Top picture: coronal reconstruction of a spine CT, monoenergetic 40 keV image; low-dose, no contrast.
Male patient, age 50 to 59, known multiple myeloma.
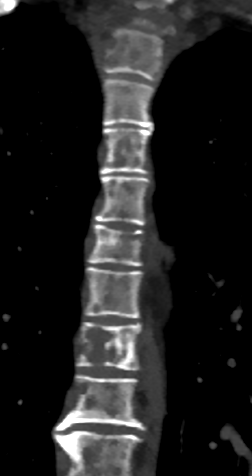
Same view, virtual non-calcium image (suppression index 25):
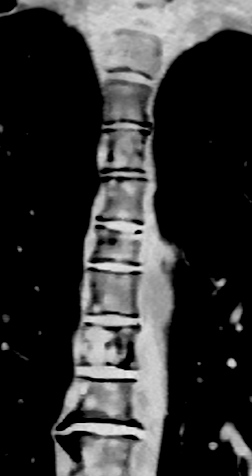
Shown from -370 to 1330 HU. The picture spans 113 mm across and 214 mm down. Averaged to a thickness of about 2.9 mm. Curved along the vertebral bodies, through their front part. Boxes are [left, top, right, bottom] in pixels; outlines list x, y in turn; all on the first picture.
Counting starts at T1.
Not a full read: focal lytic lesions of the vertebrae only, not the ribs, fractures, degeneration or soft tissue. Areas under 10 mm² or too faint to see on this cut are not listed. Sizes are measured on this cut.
Vertebrae in view: T1 to T10.
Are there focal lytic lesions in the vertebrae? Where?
[{"label": "osteolytic lesion", "size": "partly shown", "location": "in 2 parts, outline [84, 0, 134, 0, 139, 10, 157, 7, 160, 13, 173, 13, 175, 20, 157, 33, 148, 33, 142, 29, 155, 30, 154, 22, 131, 16, 126, 25, 118, 25, 114, 29, 114, 46, 105, 51, 108, 61, 118, 64, 104, 62, 98, 68, 91, 59, 91, 38, 81, 31, 78, 24, 79, 17, 87, 9] and outline [163, 33, 166, 34, 167, 39, 172, 39, 175, 42, 173, 46, 177, 54, 169, 62, 169, 66, 164, 71, 162, 77, 154, 77, 153, 75, 161, 69, 163, 63, 162, 49, 164, 40, 160, 36]"},
{"label": "osteolytic lesion", "size": "14 x 7 mm", "location": "outline [124, 137, 129, 139, 132, 148, 126, 150, 126, 148, 123, 147, 119, 151, 125, 159, 125, 164, 123, 166, 115, 166, 113, 162, 117, 160, 115, 155, 117, 143]"},
{"label": "osteolytic lesion", "size": "8 x 3 mm", "location": "[113, 252, 130, 258]"},
{"label": "osteolytic lesion", "size": "11 x 7 mm", "location": "[104, 285, 120, 306]"},
{"label": "osteolytic lesion", "size": "20 x 14 mm", "location": "[85, 327, 117, 362]"},
{"label": "osteolytic lesion", "size": "6 x 5 mm", "location": "in 2 parts (size of the first), [85, 396, 97, 409] and [105, 408, 116, 416]"},
{"label": "osteolytic lesion", "size": "partly shown", "location": "in 2 parts, [83, 443, 101, 475] and [109, 466, 121, 475]"}]